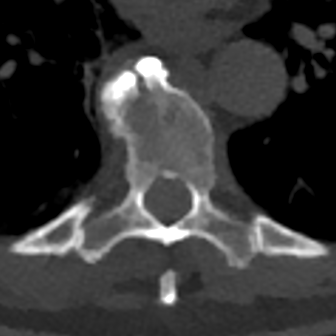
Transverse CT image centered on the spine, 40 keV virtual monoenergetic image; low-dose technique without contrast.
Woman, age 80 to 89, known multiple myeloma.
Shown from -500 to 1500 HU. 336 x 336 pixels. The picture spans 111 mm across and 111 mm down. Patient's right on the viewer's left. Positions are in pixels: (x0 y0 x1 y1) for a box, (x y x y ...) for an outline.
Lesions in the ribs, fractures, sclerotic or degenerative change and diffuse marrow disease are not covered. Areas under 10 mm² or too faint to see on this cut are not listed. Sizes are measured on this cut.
The slice lies in the thoracic spine.
Lesions:
No focal lytic lesion is marked on this image.